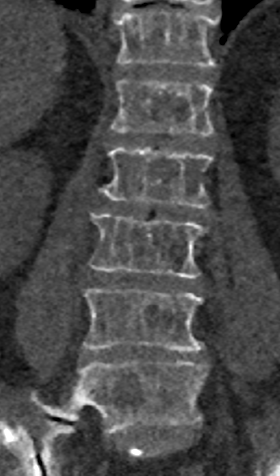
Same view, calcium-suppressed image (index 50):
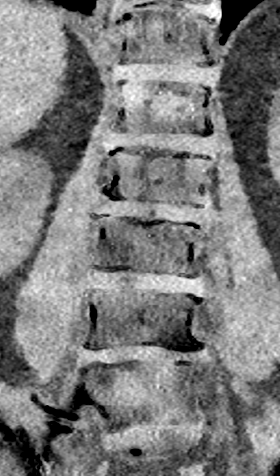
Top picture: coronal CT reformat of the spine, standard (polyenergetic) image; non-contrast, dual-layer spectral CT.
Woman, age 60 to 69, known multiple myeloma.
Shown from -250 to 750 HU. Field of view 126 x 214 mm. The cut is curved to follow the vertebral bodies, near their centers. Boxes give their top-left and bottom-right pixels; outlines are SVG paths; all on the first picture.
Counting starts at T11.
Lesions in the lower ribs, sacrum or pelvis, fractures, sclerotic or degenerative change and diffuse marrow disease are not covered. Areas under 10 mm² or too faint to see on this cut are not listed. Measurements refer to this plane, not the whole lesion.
The image shows T11 to L5.
Findings:
1.1 x 0.6 cm lytic lesion, in 2 parts (size of the first), x1=123 y1=27 x2=139 y2=50 and x1=150 y1=26 x2=163 y2=41.
0.7 x 0.5 cm lytic lesion, at x1=187 y1=24 x2=197 y2=39.
3.2 x 1.5 cm lytic lesion, in 3 parts (size of the first), outline M129 85L145 88L147 96L141 102V107L147 114L150 113L153 106L152 97L161 95L164 90L175 97L184 99L188 104L186 119L177 121L173 115H170L160 121H155L139 119L138 115L129 116L127 109L122 105L124 88Z, x1=194 y1=90 x2=202 y2=103 and x1=196 y1=113 x2=204 y2=128.
1.6 x 1.2 cm lytic lesion, in 3 parts (size of the first), x1=146 y1=158 x2=178 y2=183, x1=183 y1=159 x2=204 y2=195 and outline M117 154H127L141 158L138 167L134 169V175L126 177V190L130 193L127 196L118 190L122 177L116 159Z.
2.3 x 1.5 cm lytic lesion, in 2 parts (size of the first), x1=153 y1=226 x2=186 y2=272 and x1=131 y1=229 x2=153 y2=257.
2.2 x 1.3 cm lytic lesion, at x1=144 y1=305 x2=186 y2=338.
2.2 x 1.7 cm lytic lesion, at x1=96 y1=371 x2=145 y2=408.
0.7 x 0.5 cm lytic lesion, at x1=159 y1=390 x2=172 y2=403.